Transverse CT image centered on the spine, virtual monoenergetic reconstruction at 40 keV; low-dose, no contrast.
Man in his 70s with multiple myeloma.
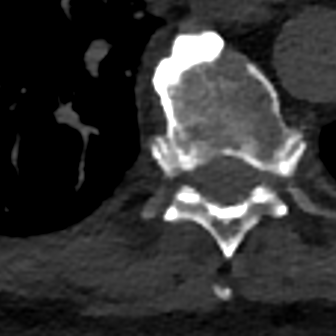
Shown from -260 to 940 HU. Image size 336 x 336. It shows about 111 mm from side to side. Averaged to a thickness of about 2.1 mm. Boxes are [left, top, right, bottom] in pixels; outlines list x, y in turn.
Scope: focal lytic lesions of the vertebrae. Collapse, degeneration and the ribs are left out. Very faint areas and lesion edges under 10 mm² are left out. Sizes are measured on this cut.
Region: thoracic spine.
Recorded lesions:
- Osteolytic lesion, 7 x 5 mm, at [188, 126, 206, 140].
- Osteolytic lesion, 37 x 13 mm, outline [222, 58, 227, 58, 230, 61, 229, 66, 241, 70, 243, 76, 254, 76, 260, 82, 261, 89, 269, 94, 270, 112, 278, 118, 281, 127, 278, 145, 270, 158, 259, 157, 259, 143, 253, 136, 253, 118, 259, 117, 261, 112, 254, 110, 252, 103, 245, 99, 244, 81, 231, 81, 214, 72].